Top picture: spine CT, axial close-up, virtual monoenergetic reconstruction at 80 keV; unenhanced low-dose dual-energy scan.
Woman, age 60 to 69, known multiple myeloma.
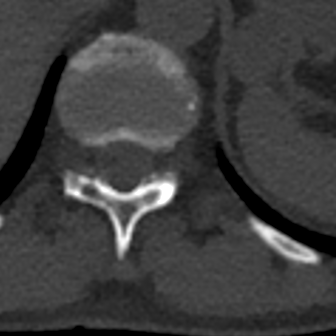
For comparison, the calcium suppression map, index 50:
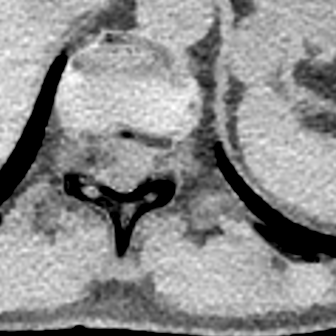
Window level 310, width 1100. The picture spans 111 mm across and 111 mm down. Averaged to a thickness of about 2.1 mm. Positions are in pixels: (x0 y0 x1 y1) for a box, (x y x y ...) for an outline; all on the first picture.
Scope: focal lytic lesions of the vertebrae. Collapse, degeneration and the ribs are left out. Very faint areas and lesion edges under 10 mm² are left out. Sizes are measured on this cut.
Thoracic spine.
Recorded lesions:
No lytic lesion was outlined on this cut.